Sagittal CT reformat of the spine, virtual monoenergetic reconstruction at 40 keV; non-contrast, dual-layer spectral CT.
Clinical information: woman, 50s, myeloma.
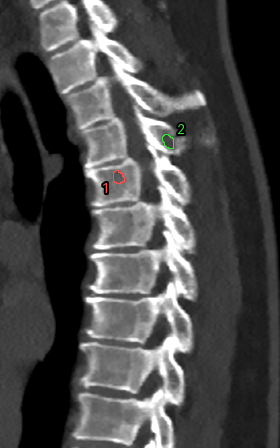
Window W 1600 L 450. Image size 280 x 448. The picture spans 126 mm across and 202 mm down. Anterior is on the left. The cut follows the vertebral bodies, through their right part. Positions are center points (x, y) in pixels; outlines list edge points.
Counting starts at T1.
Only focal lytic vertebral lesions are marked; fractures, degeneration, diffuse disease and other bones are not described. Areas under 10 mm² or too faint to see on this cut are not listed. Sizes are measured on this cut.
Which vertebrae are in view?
Vertebrae in view: T1 to T10.
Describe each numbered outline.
1. 5 x 4 mm focal lytic lesion, at center (118, 176).
2. 6 x 4 mm focal lytic lesion, at center (167, 141).